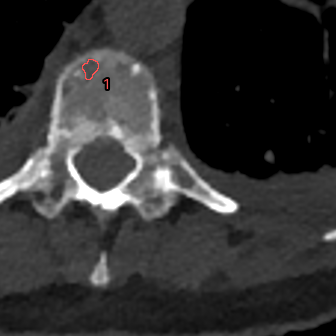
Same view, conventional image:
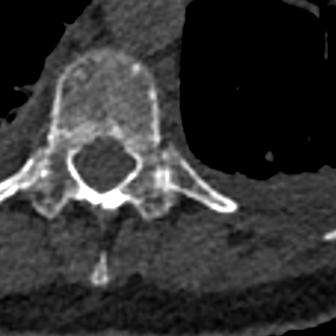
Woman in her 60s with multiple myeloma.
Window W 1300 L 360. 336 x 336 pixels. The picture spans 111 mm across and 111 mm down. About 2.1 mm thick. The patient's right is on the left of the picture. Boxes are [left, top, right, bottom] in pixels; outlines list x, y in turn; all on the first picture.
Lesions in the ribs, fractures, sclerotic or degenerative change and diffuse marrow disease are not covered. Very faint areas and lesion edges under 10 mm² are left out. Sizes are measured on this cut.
First image: spine CT, axial close-up, 40 keV virtual monoenergetic image; low-dose technique without contrast.
Thoracic spine.
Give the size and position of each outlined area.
1. 6 x 4 mm focal lytic lesion, at [83, 60, 97, 78].